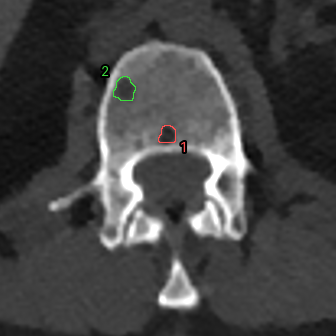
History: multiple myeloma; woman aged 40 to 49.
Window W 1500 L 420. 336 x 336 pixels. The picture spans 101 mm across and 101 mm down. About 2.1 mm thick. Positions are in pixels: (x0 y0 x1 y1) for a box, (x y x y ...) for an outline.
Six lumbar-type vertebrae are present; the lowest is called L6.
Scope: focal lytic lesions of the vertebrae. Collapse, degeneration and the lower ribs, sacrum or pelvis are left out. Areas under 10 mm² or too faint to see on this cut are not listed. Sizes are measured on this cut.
Axial CT slice, enlarged on the vertebra, virtual monoenergetic reconstruction at 40 keV; unenhanced low-dose dual-energy scan.
Lumbar spine.
The slice cuts parts of L1 and L2.
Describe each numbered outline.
1. Lytic lesion, 0.6 x 0.5 cm, at (159 126 174 141).
2. Lytic lesion, 0.7 x 0.6 cm, at (114 77 134 99).